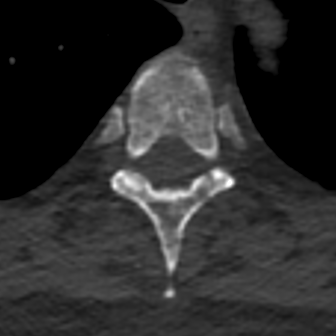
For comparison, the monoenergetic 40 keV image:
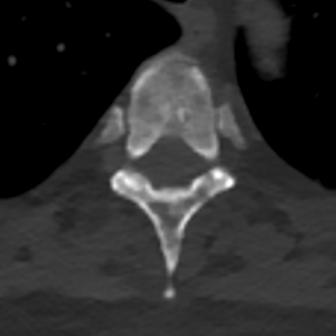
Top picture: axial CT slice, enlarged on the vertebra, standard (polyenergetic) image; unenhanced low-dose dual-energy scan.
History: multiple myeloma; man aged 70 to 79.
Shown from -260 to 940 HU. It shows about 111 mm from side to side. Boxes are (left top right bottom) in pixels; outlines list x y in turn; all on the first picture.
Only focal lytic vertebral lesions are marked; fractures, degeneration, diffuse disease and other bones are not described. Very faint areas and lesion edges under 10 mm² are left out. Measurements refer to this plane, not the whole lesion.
Thoracic spine.
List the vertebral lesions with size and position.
No focal lytic lesion is marked on this image.